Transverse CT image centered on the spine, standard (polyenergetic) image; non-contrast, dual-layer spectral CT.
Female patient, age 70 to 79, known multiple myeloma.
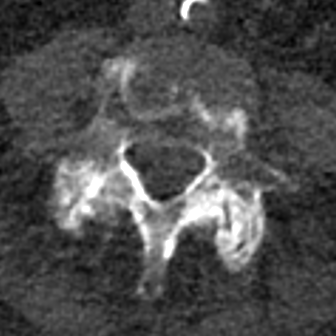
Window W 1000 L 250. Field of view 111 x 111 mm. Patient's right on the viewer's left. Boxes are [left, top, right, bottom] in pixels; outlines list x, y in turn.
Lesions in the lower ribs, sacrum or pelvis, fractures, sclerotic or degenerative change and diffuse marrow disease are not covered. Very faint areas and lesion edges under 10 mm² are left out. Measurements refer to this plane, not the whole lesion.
The slice lies in the lumbar spine.
The vertebra's cross-section is at [32, 59, 293, 296].
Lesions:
[{"label": "osteolytic lesion", "size": "10 by 7 mm", "location": "[158, 116, 188, 136]"}]